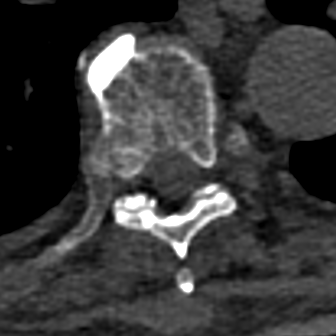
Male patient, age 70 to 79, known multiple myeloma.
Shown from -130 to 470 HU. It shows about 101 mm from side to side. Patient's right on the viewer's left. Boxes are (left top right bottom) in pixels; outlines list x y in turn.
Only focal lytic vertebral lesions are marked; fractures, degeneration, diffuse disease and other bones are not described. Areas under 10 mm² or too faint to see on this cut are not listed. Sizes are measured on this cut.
Axial CT of the spine, zoomed in, conventional image; unenhanced low-dose dual-energy scan.
Region: thoracic spine.
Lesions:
14 x 12 mm focal lytic lesion, outline (162 57 176 58 173 73 166 86 165 97 149 88 147 82 137 82 132 68 132 65 137 63 149 70 148 82 151 83 158 69 158 61).
In all, one focal lytic lesion on this image.